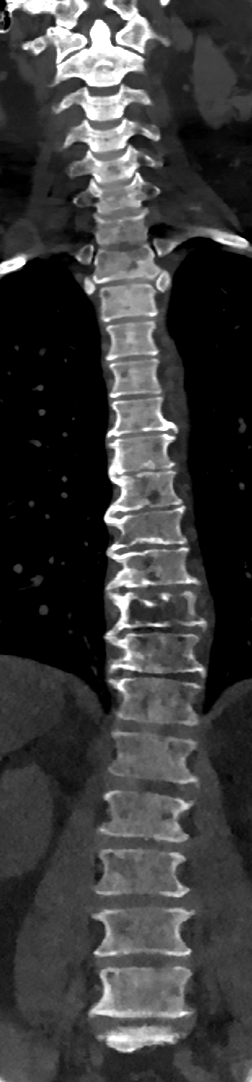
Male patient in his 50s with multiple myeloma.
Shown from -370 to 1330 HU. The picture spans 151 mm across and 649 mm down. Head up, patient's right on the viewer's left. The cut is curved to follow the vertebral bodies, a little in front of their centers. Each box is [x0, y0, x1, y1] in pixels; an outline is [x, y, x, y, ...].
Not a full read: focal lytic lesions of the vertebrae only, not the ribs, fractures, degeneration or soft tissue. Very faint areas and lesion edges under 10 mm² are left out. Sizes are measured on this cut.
Spine CT, coronal reformat, monoenergetic 40 keV image; non-contrast, dual-layer spectral CT.
The image shows C1 to L5.
Levels:
C1: [22, 15, 167, 62]
C2: [54, 20, 144, 86]
C3: [54, 85, 150, 120]
C4: [64, 119, 159, 152]
C5: [67, 146, 162, 183]
C6: [72, 173, 159, 213]
C7: [95, 209, 148, 244]
T1: [93, 245, 159, 282]
T2: [100, 284, 157, 321]
T3: [106, 321, 157, 359]
T4: [109, 359, 160, 396]
T5: [108, 398, 177, 435]
T6: [109, 435, 173, 474]
T7: [108, 472, 181, 512]
T8: [106, 507, 186, 549]
T9: [108, 548, 198, 587]
T10: [108, 591, 206, 634]
T11: [108, 633, 204, 673]
T12: [109, 679, 201, 724]
L1: [108, 732, 196, 782]
L2: [100, 791, 189, 841]
L3: [95, 849, 188, 895]
L4: [93, 909, 193, 955]
L5: [90, 967, 193, 1017]
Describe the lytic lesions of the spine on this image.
7 x 4 mm focal osteolytic lesion, at [108, 166, 118, 173].
9 x 4 mm focal osteolytic lesion, at [100, 253, 106, 266].
5 x 3 mm focal osteolytic lesion, at [103, 291, 110, 296].
6 x 4 mm focal osteolytic lesion, at [121, 369, 128, 377].
6 x 5 mm focal osteolytic lesion, at [153, 443, 162, 451].
9 x 8 mm focal osteolytic lesion, in 2 parts (size of the first), [147, 490, 160, 504] and [142, 476, 147, 486].
9 x 6 mm focal osteolytic lesion, at [119, 533, 133, 543].
6 x 4 mm focal osteolytic lesion, at [144, 558, 151, 566].
8 x 6 mm focal osteolytic lesion, at [147, 572, 159, 581].
38 x 16 mm focal osteolytic lesion, outline [175, 595, 186, 599, 187, 616, 184, 620, 172, 619, 171, 621, 144, 622, 135, 619, 132, 623, 129, 623, 131, 613, 129, 605, 134, 599, 140, 604, 152, 608, 156, 604, 153, 599, 149, 598, 158, 597, 167, 602].
6 x 4 mm focal osteolytic lesion, at [139, 638, 146, 645].
6 x 4 mm focal osteolytic lesion, at [178, 638, 185, 645].
8 x 3 mm focal osteolytic lesion, at [142, 696, 147, 708].
8 x 4 mm focal osteolytic lesion, at [179, 686, 186, 697].
5 x 3 mm focal osteolytic lesion, at [168, 742, 173, 749].
5 x 3 mm focal osteolytic lesion, at [106, 814, 111, 821].
8 x 5 mm focal osteolytic lesion, at [161, 812, 172, 820].
16 x 10 mm focal osteolytic lesion, at [108, 853, 132, 873].
9 x 7 mm focal osteolytic lesion, at [118, 922, 129, 934].
5 x 3 mm focal osteolytic lesion, at [107, 972, 113, 977].
6 x 5 mm focal osteolytic lesion, at [171, 987, 180, 995].